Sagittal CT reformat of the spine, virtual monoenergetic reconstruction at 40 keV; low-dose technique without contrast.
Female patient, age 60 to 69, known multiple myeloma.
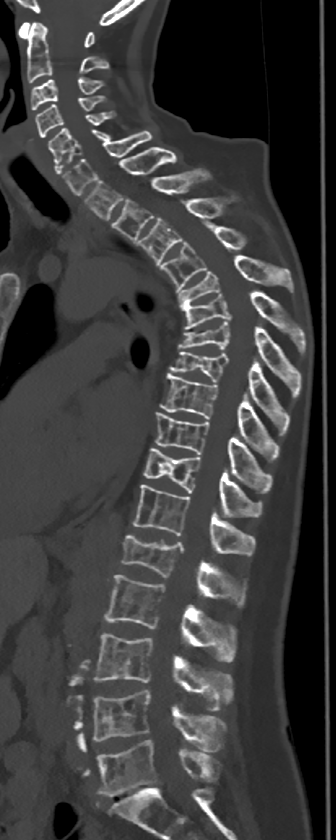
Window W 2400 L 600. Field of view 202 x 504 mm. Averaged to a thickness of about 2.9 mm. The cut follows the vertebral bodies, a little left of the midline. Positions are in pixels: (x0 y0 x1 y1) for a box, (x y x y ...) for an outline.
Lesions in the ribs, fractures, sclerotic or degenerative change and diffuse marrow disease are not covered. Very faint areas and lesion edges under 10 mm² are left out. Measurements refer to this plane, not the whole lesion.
Levels shown: C1 to L5.
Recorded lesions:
- 14 mm osteolytic lesion, at (31 41 44 63).
- 6 mm osteolytic lesion, at (46 89 52 97).
- 16 mm osteolytic lesion, at (71 164 92 189).
- 7 mm osteolytic lesion, at (143 157 153 166).
- 12 mm osteolytic lesion, at (120 217 137 236).
- 9 mm osteolytic lesion, in 2 parts (size of the first), (154 240 161 253) and (158 227 167 232).
- 16 mm osteolytic lesion, in 2 parts (size of the first), (168 263 194 283) and (186 252 194 258).
- 5 mm osteolytic lesion, at (216 305 221 312).
- 6 mm osteolytic lesion, at (215 332 222 340).
- 5 mm osteolytic lesion, at (186 357 192 363).
- 16 mm osteolytic lesion, at (176 386 194 406).
- 15 mm osteolytic lesion, in 3 parts (size of the first), (161 420 176 441), (196 427 204 448) and (189 427 194 432).
- 10 mm osteolytic lesion, in 2 parts (size of the first), (174 464 184 479) and (151 458 161 474).
- 21 mm osteolytic lesion, in 2 parts (size of the first), (140 490 155 523) and (154 509 163 523).
- 7 mm osteolytic lesion, at (151 552 158 562).
- 17 mm osteolytic lesion, in 4 parts (size of the first), (128 592 143 616), (116 586 124 612), (145 610 153 620) and (154 591 160 598).
- 11 mm osteolytic lesion, in 4 parts (size of the first), (132 659 139 676), (108 648 113 658), (119 642 124 648) and (107 638 112 643).
- 17 mm osteolytic lesion, in 3 parts (size of the first), (133 703 144 730), (112 703 121 720) and (124 699 132 710).
- 15 mm osteolytic lesion, at (105 757 124 781).
- 14 mm osteolytic lesion, at (138 747 148 769).
- 9 mm osteolytic lesion, at (189 761 199 774).